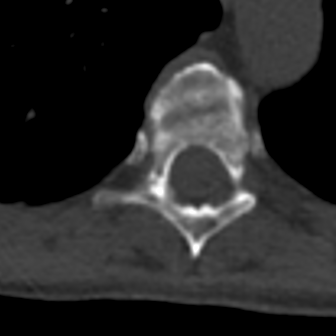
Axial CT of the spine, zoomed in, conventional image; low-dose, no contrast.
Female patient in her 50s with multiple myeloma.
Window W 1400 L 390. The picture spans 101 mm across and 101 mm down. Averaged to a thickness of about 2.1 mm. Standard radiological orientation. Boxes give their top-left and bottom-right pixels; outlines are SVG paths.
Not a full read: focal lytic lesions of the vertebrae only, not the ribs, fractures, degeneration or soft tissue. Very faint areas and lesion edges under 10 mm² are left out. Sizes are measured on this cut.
Region: thoracic spine.
Recorded lesions:
No lytic lesion was outlined on this cut.